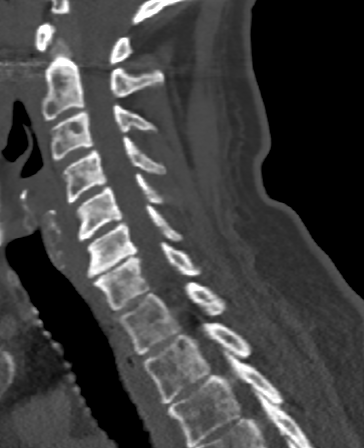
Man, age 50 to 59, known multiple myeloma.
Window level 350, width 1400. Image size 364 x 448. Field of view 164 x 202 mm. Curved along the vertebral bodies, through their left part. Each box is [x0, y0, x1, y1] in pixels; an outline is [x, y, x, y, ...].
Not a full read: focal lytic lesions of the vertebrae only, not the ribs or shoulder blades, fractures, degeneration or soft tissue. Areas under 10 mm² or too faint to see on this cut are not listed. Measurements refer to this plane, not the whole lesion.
Sagittal CT reformat of the spine, conventional reconstruction; unenhanced low-dose dual-energy scan.
Levels shown: C1 to T4.
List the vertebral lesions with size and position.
5 by 3 mm focal lytic lesion, at [48, 103, 55, 112]. 6 by 4 mm focal lytic lesion, at [54, 74, 63, 87]. 6 by 4 mm focal lytic lesion, at [70, 122, 81, 132]. Focal lytic lesion, 7 by 4 mm, at [71, 179, 80, 193]. Focal lytic lesion, 5 by 4 mm, at [113, 290, 121, 300]. Focal lytic lesion, 7 by 4 mm, at [148, 311, 159, 322]. 12 by 7 mm focal lytic lesion, in 2 parts (size of the first), [151, 360, 176, 374] and [163, 382, 171, 393]; attenuation near 100 HU. Focal lytic lesion, 20 by 14 mm, outline [207, 398, 215, 402, 214, 406, 217, 411, 224, 415, 223, 418, 217, 419, 206, 430, 202, 430, 202, 427, 199, 424, 196, 425, 194, 429, 197, 437, 193, 438, 193, 433, 187, 421, 196, 419, 200, 414, 199, 405, 196, 402]; attenuation near 80 HU.
In all, eight focal lytic lesions on this image. Largest: 20 by 14 mm.